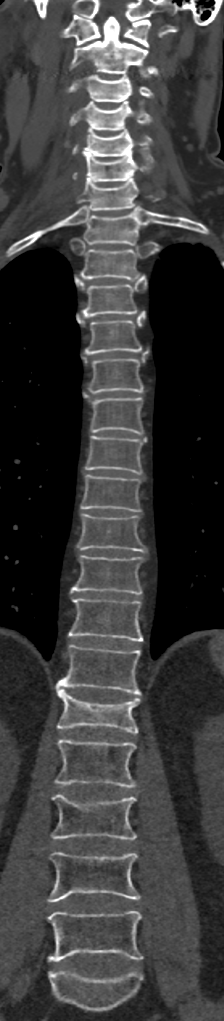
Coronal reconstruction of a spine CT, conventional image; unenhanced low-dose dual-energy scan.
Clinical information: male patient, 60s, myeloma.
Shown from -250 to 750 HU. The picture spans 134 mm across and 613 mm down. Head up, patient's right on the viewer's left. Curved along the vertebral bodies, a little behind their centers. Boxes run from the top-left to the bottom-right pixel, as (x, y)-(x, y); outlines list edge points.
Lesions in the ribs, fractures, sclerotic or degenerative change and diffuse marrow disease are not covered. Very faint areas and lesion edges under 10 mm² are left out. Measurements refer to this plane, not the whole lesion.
The image shows C1 to L5.
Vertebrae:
C1: (63, 15)-(176, 46); C2: (71, 17)-(158, 74); C3: (69, 73)-(152, 102); C4: (69, 101)-(151, 130); C5: (72, 129)-(152, 156); C6: (72, 149)-(153, 181); C7: (78, 178)-(164, 210); T1: (84, 213)-(139, 245); T2: (80, 249)-(138, 279); T3: (82, 285)-(136, 317); T4: (85, 320)-(141, 354); T5: (88, 359)-(142, 392); T6: (90, 399)-(143, 433); T7: (85, 436)-(142, 473); T8: (80, 475)-(140, 511); T9: (77, 514)-(145, 551); T10: (71, 556)-(142, 593); T11: (69, 599)-(142, 640); T12: (56, 645)-(139, 693); L1: (57, 690)-(139, 733); L2: (55, 740)-(136, 787); L3: (51, 795)-(136, 839); L4: (47, 853)-(139, 902); L5: (48, 911)-(142, 960)
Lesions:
Focal lytic lesion, 0.9 x 0.6 cm, at (68, 749)-(79, 762). Focal lytic lesion, 1.1 x 1.0 cm, at (63, 808)-(81, 824); mean about -30 HU. 0.8 x 0.6 cm focal lytic lesion, at (99, 820)-(112, 831). 0.5 x 0.3 cm focal lytic lesion, at (117, 814)-(123, 818). Focal lytic lesion, 1.4 x 0.7 cm, at (61, 869)-(72, 890); mean about -40 HU. 1.7 x 0.7 cm focal lytic lesion, at (96, 863)-(124, 874); mean about -10 HU. Focal lytic lesion, 0.4 x 0.3 cm, at (124, 938)-(129, 943).
Total: seven focal lytic lesions. The largest measures 1.7 x 0.7 cm.